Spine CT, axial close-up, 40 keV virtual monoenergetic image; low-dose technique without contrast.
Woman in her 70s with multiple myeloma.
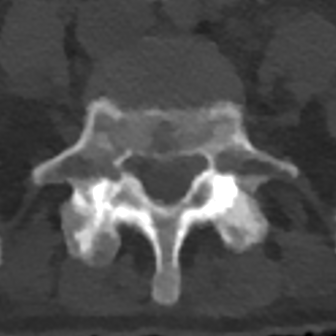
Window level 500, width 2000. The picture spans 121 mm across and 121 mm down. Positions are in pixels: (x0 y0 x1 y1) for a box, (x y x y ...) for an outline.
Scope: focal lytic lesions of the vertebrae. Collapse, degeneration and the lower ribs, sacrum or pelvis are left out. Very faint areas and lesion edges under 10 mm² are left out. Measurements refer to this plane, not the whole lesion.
The slice lies in the lumbar spine.
Vertebra: (32 102 296 302).
Lesions:
| Finding | Size | Location |
|---|---|---|
| osteolytic lesion | 12 x 9 mm | (152 121 176 152) |